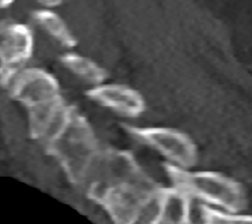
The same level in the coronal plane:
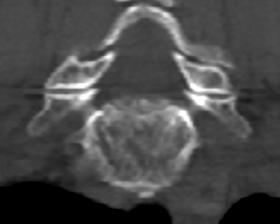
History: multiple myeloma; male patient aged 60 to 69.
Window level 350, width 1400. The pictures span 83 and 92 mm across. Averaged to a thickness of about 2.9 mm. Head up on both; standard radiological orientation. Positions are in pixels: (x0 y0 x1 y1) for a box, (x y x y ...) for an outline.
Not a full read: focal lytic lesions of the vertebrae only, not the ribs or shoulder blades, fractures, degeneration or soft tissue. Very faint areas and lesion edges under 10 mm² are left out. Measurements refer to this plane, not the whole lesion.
Sagittal and coronal CT close-ups of one vertebra, conventional image; non-contrast, dual-layer spectral CT.
Region: cervical and thoracic spine.
The pictures are centered on C7. Also in view: C5, C6, T1, T2 and T3.
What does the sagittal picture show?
12 x 8 mm focal lytic lesion, outline (69 128 75 129 67 138 69 142 81 145 86 150 77 163 71 163 61 149 62 139).
7 x 5 mm focal lytic lesion, at (112 157 126 176).
6 x 4 mm focal lytic lesion, at (168 199 179 218).
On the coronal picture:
14 x 4 mm focal lytic lesion, in 3 parts (size of the first), outline (99 130 106 135 106 141 115 159 121 165 120 167 115 167 107 161 107 157 97 142), (125 138 147 169) and (106 125 120 136).